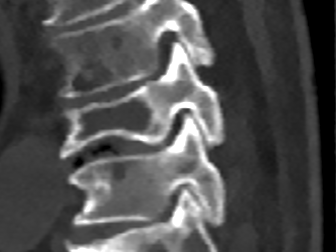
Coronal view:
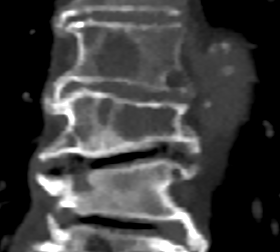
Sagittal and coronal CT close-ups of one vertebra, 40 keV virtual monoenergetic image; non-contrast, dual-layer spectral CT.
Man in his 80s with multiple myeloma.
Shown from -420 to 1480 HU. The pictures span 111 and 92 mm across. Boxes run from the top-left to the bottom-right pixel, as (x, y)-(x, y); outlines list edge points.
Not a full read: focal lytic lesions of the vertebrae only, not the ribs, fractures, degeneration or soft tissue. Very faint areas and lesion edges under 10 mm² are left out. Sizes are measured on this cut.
Thoracic spine.
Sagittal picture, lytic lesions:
13 x 9 mm osteolytic lesion, outline (89, 60) (99, 61) (109, 70) (109, 75) (91, 89) (81, 91) (76, 89) (72, 82) (78, 74) (82, 74) (87, 80) (92, 79) (93, 72) (86, 67). Osteolytic lesion, 24 x 11 mm, outline (132, 99) (142, 101) (148, 109) (147, 127) (139, 131) (123, 127) (99, 129) (88, 136) (81, 136) (84, 127) (81, 120) (85, 113) (96, 108) (118, 106). 6 x 5 mm osteolytic lesion, at (110, 162)-(124, 180). Partly visible osteolytic lesion, at (149, 243)-(166, 251).
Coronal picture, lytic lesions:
Osteolytic lesion, 6 x 4 mm, at (83, 27)-(97, 44). 17 x 15 mm osteolytic lesion, outline (108, 33) (124, 35) (135, 44) (140, 60) (135, 77) (129, 79) (105, 77) (98, 74) (98, 67) (92, 56) (101, 49). 6 x 5 mm osteolytic lesion, at (166, 71)-(180, 86). Osteolytic lesion, 9 x 6 mm, outline (78, 125) (91, 127) (88, 138) (83, 141) (78, 138) (73, 144) (69, 144) (69, 135). 20 x 11 mm osteolytic lesion, seen as 2 separate areas, of which the first was measured, outline (126, 104) (152, 109) (169, 108) (174, 112) (171, 119) (173, 130) (168, 133) (125, 137) (116, 127) (116, 114) and (98, 98)-(112, 124). Osteolytic lesion, 6 x 4 mm, at (74, 178)-(91, 190). Partly visible osteolytic lesion, outline (90, 235) (102, 236) (112, 247) (112, 251) (88, 251) (86, 242).
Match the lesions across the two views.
The lesion at (72, 60)-(109, 91) (sagittal) is the one at (166, 71)-(180, 86) (coronal).